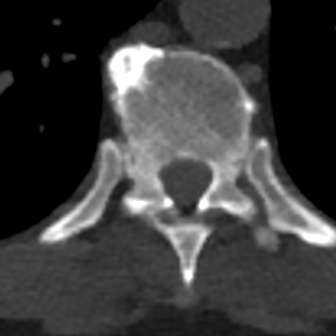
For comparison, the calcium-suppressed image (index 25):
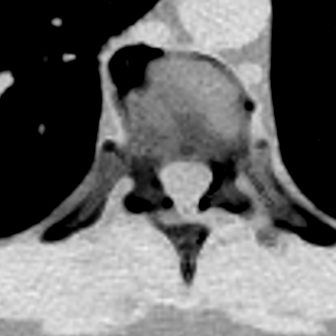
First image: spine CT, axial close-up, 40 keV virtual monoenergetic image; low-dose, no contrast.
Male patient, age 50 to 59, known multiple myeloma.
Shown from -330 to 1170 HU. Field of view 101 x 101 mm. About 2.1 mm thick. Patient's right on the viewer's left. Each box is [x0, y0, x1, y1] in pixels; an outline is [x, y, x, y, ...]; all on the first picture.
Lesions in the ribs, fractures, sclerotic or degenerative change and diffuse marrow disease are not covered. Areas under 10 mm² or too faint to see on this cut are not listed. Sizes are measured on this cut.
Thoracic spine.
Lesions:
No lytic lesion is recorded on this cut.